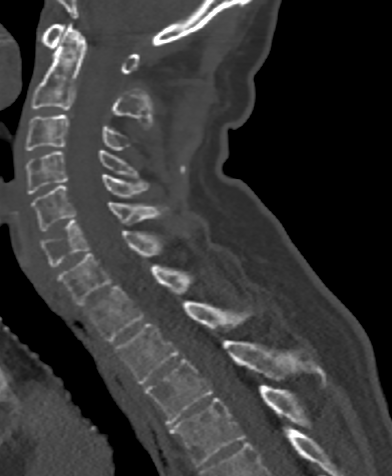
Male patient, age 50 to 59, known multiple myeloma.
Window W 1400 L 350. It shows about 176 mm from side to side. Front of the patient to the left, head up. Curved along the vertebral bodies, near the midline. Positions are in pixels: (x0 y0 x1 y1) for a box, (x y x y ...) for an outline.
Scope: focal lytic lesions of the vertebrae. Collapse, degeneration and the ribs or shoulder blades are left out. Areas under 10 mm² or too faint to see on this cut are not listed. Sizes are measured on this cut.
Sagittal reconstruction of a spine CT, conventional reconstruction; unenhanced low-dose dual-energy scan.
Levels shown: C1 to T5.
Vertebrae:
C1: (42 24 138 72); C2: (31 24 151 126); C3: (24 114 128 150); C4: (26 150 136 192); C5: (31 174 147 230); C6: (40 203 161 266); C7: (59 230 158 304); T1: (87 265 188 341); T2: (116 301 244 383); T3: (146 341 325 423); T4: (170 385 305 466); T5: (200 426 338 475)
Recorded lesions:
- Lytic lesion, 7 mm, at (44 78 56 89).
- Lytic lesion, 7 mm, at (63 83 69 98).
- Lytic lesion, 10 mm, at (29 123 41 144).
- Lytic lesion, 13 mm, at (31 158 42 186).
- Lytic lesion, 6 mm, at (42 209 51 221).
- Lytic lesion, 13 mm, at (46 232 69 258).
- Lytic lesion, 9 mm, at (70 279 83 295).
- Lytic lesion, 7 mm, at (94 269 103 283).
- Lytic lesion, 10 mm, at (152 382 173 400).
- Lytic lesion, 6 mm, at (178 366 190 374).
- Lytic lesion, 7 mm, at (189 446 203 458).
- Lytic lesion, 4 mm, at (201 412 210 418).
- Lytic lesion, 5 mm, at (246 451 255 460).